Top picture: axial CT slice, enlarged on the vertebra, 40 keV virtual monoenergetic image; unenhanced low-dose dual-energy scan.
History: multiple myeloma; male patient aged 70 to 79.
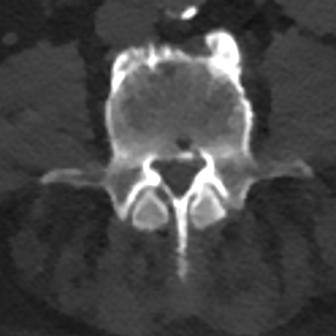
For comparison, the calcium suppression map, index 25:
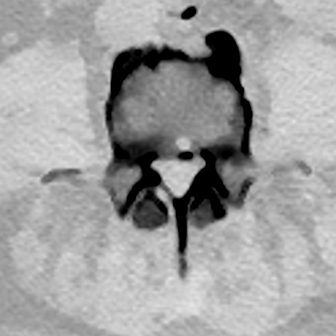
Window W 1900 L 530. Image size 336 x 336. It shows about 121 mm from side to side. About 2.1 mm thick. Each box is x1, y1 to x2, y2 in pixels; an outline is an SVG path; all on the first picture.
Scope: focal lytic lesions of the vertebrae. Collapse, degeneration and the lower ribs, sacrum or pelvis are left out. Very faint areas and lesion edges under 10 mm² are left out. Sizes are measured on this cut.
Lumbar spine.
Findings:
- Focal osteolytic lesion, 5 x 3 mm, at x1=165 y1=66 x2=175 y2=75.
- Focal osteolytic lesion, 5 x 4 mm, at x1=176 y1=139 x2=189 y2=149.